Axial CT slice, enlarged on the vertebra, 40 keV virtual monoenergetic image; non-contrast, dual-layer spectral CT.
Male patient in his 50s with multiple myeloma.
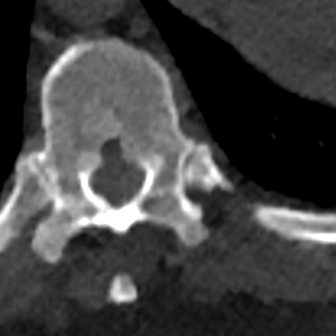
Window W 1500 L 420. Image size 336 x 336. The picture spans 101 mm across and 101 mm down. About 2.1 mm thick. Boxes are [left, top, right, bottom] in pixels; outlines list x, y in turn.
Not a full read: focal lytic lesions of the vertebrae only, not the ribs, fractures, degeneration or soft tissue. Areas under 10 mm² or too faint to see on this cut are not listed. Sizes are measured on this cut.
Thoracic spine.
Lesions:
Osteolytic lesion, 0.7 x 0.6 cm, at [101, 139, 119, 158].